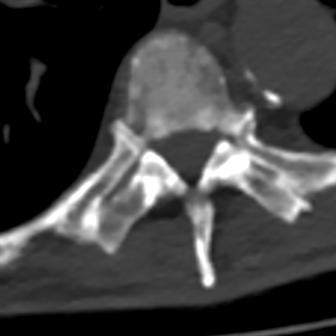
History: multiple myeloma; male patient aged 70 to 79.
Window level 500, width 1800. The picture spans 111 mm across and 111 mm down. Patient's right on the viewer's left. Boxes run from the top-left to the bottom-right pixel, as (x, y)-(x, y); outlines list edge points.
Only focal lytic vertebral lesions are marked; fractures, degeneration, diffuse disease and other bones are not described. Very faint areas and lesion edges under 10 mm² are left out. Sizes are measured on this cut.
Spine CT, axial close-up, 40 keV virtual monoenergetic image; low-dose technique without contrast.
Region: thoracic spine.
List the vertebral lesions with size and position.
[{"label": "focal lytic lesion", "size": "5 mm", "location": "(129, 123)-(142, 134)"}]